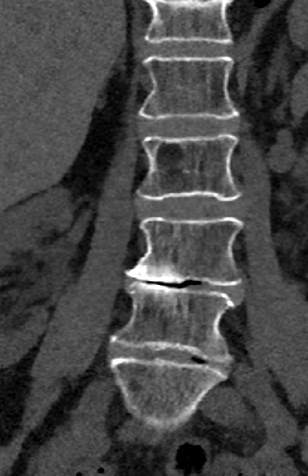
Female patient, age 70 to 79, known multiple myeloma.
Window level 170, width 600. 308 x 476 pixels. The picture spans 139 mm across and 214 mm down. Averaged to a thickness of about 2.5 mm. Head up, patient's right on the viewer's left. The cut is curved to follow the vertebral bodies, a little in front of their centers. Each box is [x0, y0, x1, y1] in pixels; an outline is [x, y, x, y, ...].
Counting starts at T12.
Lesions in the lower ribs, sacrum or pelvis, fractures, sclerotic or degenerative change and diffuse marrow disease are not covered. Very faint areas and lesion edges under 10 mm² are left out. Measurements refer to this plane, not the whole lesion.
Coronal reconstruction of a spine CT, monoenergetic 80 keV image; low-dose technique without contrast.
Vertebrae in view: T12 to L5.
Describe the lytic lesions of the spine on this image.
Lytic lesion, 8 by 3 mm, at [192, 11, 199, 28]. Lytic lesion, 17 by 7 mm, at [210, 69, 224, 105]. Lytic lesion, 20 by 17 mm, in 2 parts (size of the first), [157, 144, 194, 184] and [199, 160, 205, 170]. 7 by 3 mm lytic lesion, at [172, 249, 178, 263]. 6 by 4 mm lytic lesion, at [142, 306, 153, 316]. Lytic lesion, 4 by 3 mm, at [131, 382, 140, 389].
Summary: six lytic lesions. Largest: 20 by 17 mm.